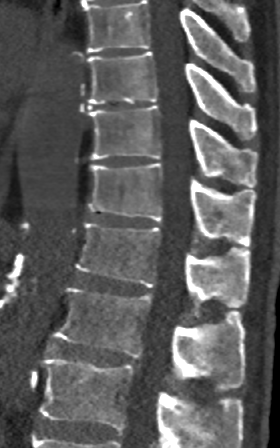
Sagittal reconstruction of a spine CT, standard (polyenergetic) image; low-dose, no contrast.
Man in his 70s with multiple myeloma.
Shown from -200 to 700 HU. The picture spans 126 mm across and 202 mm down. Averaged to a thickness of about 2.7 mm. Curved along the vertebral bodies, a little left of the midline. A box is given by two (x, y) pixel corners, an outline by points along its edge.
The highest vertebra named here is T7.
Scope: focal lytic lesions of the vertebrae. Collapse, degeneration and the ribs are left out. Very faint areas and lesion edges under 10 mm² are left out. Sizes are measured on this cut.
Levels shown: T7 to L3.
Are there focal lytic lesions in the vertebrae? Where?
- 6 by 5 mm focal osteolytic lesion, at (95, 20)-(107, 30).
- 7 by 4 mm focal osteolytic lesion, at (117, 183)-(125, 197).